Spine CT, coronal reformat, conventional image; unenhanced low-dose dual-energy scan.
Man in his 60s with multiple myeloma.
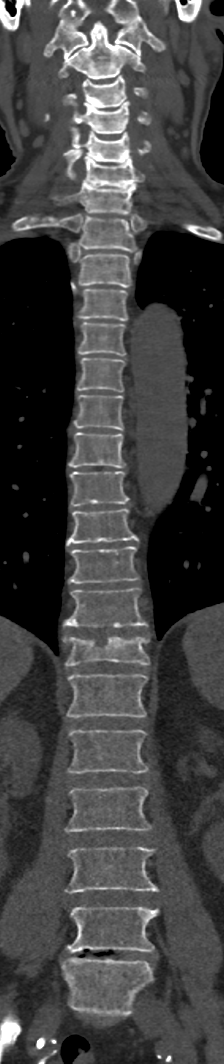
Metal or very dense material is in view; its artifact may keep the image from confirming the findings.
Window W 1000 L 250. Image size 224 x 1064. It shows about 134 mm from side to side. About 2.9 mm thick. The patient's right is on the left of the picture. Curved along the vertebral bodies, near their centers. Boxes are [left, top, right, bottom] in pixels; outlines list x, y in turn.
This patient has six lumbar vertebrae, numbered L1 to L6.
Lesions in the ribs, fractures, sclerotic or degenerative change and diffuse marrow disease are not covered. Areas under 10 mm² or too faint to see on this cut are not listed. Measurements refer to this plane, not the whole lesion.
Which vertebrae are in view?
Levels shown: C1 to L6.
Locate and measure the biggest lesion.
Lytic lesion, 1.4 x 0.8 cm, at [106, 399, 118, 419].
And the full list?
Lytic lesion, 1.4 x 0.8 cm, at [106, 399, 118, 419].
Lytic lesion, 0.6 x 0.4 cm, at [74, 654, 83, 660].